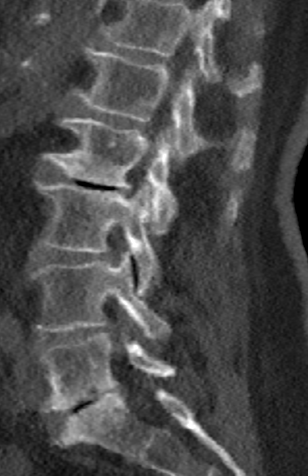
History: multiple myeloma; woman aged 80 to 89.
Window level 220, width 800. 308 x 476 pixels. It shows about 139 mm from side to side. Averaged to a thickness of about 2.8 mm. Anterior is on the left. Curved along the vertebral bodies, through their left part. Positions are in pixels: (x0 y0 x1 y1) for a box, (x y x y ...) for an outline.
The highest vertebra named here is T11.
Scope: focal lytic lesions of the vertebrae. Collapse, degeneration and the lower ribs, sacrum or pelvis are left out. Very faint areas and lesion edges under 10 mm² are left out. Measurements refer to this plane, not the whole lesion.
Sagittal CT reformat of the spine, 120 keV virtual monoenergetic image; non-contrast, dual-layer spectral CT.
Levels shown: T11 to L5.
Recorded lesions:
Lytic lesion, 13 mm, at (90 143 118 157).
Summary: one lytic lesion.